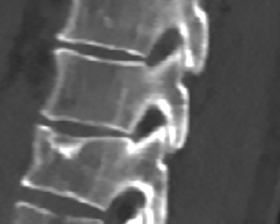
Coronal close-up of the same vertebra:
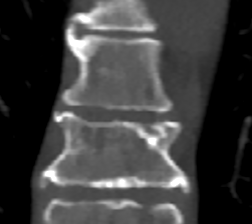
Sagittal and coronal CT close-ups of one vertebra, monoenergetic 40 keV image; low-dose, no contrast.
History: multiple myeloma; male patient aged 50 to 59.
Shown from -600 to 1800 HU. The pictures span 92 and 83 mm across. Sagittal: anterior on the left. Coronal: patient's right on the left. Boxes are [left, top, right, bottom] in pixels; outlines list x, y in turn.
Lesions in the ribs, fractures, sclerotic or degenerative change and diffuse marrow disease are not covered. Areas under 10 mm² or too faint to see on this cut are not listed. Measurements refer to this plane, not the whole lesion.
Thoracic spine.
Centered on T10. Neighbors in view: T9, T11 and T12.
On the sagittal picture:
Focal osteolytic lesion, partly visible, at [86, 0, 100, 15].
Focal osteolytic lesion, 7 mm, at [57, 96, 75, 109].
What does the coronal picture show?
Focal osteolytic lesion, 9 mm, at [87, 57, 98, 84].
Focal osteolytic lesion, 5 mm, at [144, 86, 153, 99].
Focal osteolytic lesion, 7 mm, at [93, 128, 105, 148].
Focal osteolytic lesion, partly visible, at [134, 208, 154, 223].
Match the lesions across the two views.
Sagittal [57, 96, 75, 109] matches coronal [144, 86, 153, 99]; AP 6 mm, transverse 3 mm, craniocaudal 4 mm.